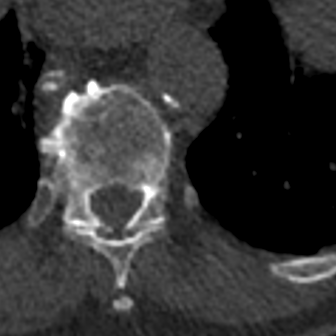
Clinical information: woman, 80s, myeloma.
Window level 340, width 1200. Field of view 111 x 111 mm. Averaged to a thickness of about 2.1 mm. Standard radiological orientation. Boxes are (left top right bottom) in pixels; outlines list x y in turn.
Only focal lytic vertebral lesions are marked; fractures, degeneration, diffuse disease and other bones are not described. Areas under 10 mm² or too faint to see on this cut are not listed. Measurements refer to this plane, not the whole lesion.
Spine CT, axial close-up, conventional image; non-contrast, dual-layer spectral CT.
Region: thoracic spine.
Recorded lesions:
No focal lytic lesion is marked on this image.